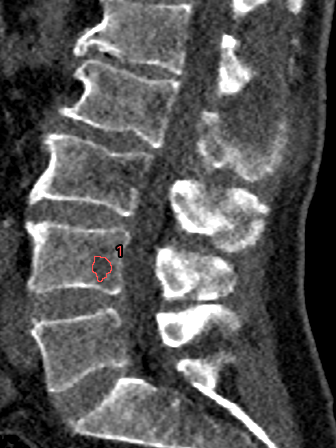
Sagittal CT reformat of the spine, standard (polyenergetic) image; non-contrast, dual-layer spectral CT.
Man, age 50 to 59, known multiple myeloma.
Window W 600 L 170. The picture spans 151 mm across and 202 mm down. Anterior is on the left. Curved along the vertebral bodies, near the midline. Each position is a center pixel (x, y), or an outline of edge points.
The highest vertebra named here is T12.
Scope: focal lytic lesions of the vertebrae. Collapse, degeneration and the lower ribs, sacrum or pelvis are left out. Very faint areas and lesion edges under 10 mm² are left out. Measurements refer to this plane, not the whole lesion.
The image shows T12 to L5.
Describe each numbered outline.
1. Lytic lesion, 11 by 8 mm, at center (101, 268).